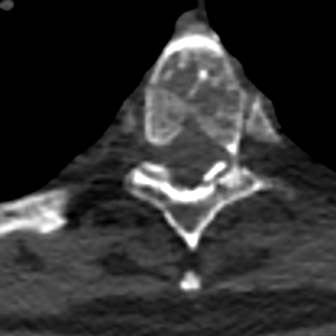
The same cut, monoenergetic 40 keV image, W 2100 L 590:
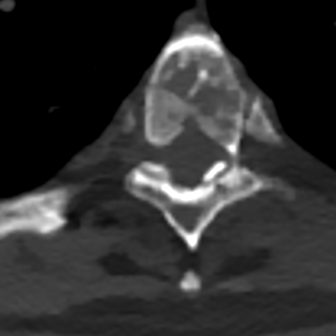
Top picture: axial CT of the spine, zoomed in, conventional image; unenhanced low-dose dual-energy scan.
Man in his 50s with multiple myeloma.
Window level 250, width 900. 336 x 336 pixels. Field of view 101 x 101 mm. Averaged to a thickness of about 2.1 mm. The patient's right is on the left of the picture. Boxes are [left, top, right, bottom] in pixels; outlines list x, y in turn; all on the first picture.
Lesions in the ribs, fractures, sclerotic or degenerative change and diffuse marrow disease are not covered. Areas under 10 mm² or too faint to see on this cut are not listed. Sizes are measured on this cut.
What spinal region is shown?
Thoracic spine.
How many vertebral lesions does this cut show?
One osteolytic lesion.
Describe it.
- Osteolytic lesion, 13 x 8 mm, seen as 3 separate areas, of which the first was measured, [192, 87, 235, 115], [165, 62, 196, 95] and [217, 119, 232, 128].